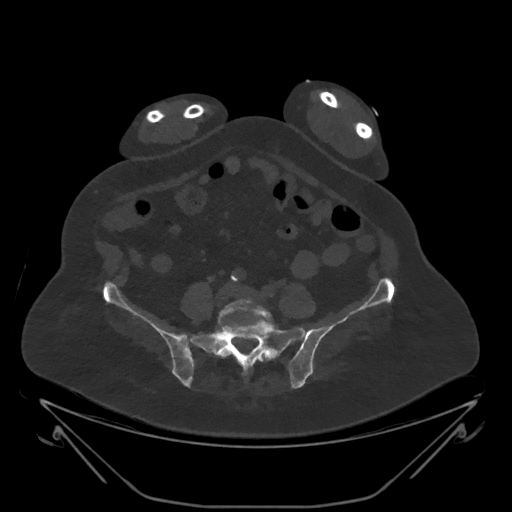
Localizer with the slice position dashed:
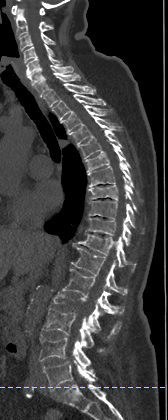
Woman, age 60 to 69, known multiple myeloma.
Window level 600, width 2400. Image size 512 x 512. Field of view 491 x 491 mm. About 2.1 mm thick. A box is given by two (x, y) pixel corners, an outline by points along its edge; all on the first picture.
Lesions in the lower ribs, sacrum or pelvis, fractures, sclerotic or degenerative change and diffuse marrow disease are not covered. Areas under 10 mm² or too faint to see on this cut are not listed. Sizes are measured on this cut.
Top picture: transverse CT image of the body, monoenergetic 40 keV image; low-dose technique without contrast.
Level: L5.
Findings:
No lytic lesion is recorded on this cut.